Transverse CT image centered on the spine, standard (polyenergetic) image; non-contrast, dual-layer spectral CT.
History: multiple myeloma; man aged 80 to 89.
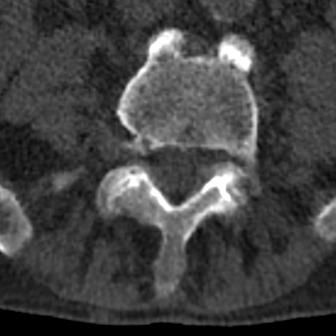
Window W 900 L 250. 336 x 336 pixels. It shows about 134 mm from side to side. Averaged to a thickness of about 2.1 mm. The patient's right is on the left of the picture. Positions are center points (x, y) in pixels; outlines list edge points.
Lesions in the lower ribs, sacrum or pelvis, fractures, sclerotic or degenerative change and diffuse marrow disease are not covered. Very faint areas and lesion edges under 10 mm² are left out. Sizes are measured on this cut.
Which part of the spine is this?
Region: lumbar spine.
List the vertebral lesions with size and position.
No lytic lesion is recorded on this cut.